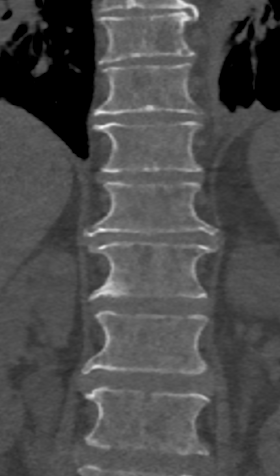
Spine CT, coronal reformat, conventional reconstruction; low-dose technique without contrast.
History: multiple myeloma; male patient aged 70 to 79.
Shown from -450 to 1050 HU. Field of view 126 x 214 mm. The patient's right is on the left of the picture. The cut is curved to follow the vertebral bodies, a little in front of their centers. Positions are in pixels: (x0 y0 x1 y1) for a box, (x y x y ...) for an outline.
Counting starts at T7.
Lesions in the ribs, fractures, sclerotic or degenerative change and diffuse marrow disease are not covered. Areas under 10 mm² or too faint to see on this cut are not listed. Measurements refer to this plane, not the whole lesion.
Levels shown: T7 to L3.
Recorded lesions:
Focal osteolytic lesion, 1.5 x 1.1 cm, at (151 26 180 50). Focal osteolytic lesion, 0.8 x 0.5 cm, at (133 71 143 88). Focal osteolytic lesion, 1.1 x 0.6 cm, at (157 189 180 202). 0.9 x 0.6 cm focal osteolytic lesion, at (138 247 152 265).
Total: four focal osteolytic lesions. The largest measures 1.5 x 1.1 cm.